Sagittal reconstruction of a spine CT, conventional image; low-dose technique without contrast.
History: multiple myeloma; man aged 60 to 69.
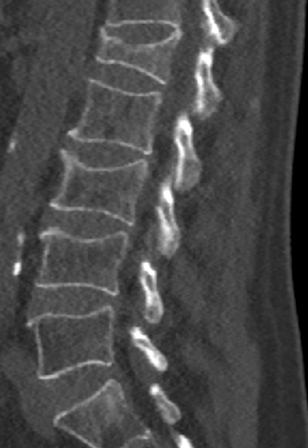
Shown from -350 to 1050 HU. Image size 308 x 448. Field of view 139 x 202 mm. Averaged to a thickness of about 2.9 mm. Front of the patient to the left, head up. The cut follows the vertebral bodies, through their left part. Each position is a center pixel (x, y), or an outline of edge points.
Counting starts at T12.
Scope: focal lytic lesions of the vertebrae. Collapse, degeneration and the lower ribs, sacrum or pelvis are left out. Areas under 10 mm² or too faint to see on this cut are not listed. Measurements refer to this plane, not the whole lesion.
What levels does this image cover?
Levels shown: T12 to L5.
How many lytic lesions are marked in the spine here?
Three focal lytic lesions.
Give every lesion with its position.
0.6 x 0.4 cm focal lytic lesion, at center (109, 132).
1.0 x 0.5 cm focal lytic lesion, in 2 parts (size of the first), center (76, 192) and center (98, 198).
0.7 x 0.5 cm focal lytic lesion, at center (93, 254).